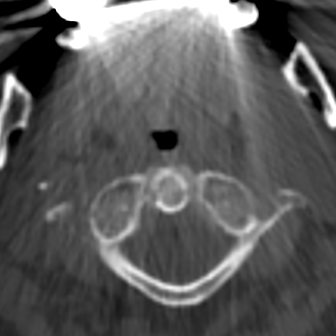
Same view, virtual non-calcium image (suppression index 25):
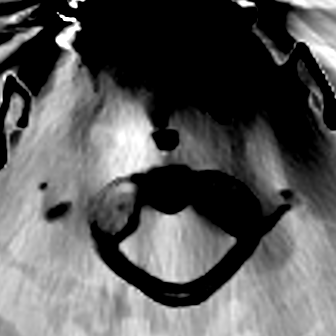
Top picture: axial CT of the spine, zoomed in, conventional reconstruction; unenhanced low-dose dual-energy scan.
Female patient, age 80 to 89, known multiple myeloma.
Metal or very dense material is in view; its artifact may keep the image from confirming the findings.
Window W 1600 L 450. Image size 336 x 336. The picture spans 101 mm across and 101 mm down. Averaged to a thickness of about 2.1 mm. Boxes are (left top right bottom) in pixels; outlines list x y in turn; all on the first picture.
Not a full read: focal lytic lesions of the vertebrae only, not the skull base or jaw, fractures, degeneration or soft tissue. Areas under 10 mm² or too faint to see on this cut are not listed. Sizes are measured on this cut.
The slice cuts parts of C1 and C2.
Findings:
No lytic lesion is recorded on this cut.